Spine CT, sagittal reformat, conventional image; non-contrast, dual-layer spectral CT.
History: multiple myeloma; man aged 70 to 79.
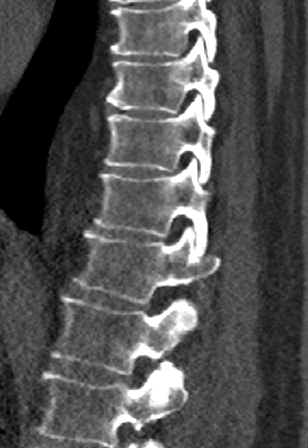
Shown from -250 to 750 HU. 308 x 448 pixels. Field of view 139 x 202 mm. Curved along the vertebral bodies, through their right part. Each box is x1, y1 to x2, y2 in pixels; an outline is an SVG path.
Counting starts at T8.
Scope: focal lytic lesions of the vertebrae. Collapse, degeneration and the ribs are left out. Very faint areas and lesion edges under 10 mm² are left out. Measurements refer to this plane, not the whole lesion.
Levels shown: T8 to L2.
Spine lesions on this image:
| Finding | Size | Location |
|---|---|---|
| focal osteolytic lesion | 8 by 5 mm | x1=154 y1=90 x2=166 y2=105 |